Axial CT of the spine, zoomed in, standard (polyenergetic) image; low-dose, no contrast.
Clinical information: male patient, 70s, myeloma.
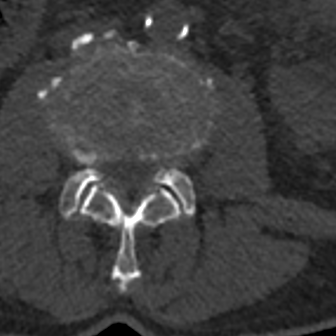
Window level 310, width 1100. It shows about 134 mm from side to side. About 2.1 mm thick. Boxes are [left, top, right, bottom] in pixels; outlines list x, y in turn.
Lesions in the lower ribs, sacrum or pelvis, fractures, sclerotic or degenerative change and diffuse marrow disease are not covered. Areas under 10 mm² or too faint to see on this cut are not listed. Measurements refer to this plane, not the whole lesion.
The slice lies in the lumbar spine.
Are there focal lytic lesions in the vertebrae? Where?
No focal lytic lesion is marked on this image.